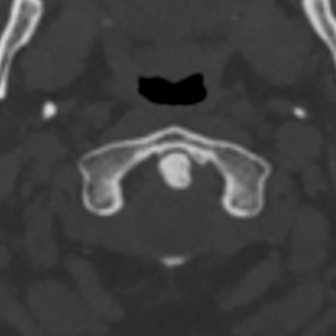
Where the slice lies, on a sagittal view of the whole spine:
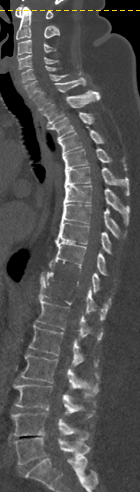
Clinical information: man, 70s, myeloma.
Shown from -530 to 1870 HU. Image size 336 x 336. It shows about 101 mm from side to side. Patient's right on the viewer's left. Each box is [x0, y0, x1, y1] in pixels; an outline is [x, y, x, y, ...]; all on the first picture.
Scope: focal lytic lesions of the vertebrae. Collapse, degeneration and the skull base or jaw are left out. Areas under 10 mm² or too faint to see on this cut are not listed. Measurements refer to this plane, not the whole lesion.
Top picture: axial CT slice, enlarged on the vertebra, standard (polyenergetic) image; low-dose, no contrast.
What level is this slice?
Levels in the slice: C1 and C2.
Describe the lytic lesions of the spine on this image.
No lytic lesion was outlined on this cut.